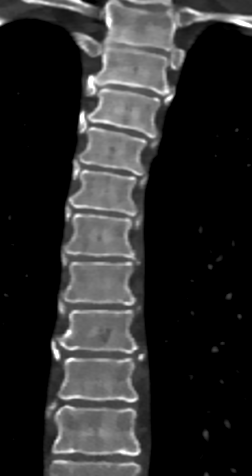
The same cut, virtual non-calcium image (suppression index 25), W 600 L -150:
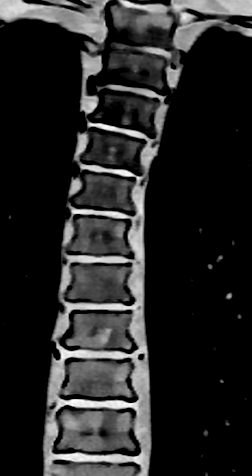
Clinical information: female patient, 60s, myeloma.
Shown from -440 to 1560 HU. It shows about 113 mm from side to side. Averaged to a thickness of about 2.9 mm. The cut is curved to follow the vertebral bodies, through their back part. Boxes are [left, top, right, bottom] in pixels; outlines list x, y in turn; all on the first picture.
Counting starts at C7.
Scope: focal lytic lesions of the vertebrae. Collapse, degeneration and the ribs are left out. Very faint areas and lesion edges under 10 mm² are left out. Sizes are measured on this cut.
Top picture: coronal CT reformat of the spine, 40 keV virtual monoenergetic image; low-dose, no contrast.
The image shows C7 to T11.
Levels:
C7: [125, 0, 170, 5]; T1: [105, 0, 175, 50]; T2: [97, 45, 168, 94]; T3: [89, 89, 159, 136]; T4: [80, 127, 146, 174]; T5: [71, 170, 135, 215]; T6: [67, 213, 133, 258]; T7: [64, 262, 133, 304]; T8: [60, 310, 135, 352]; T9: [58, 357, 138, 401]; T10: [54, 406, 140, 454]; T11: [50, 461, 140, 475]
Findings:
No lytic lesion is recorded on this cut.